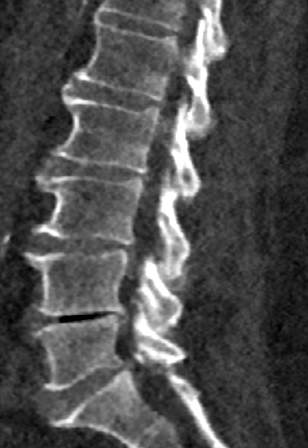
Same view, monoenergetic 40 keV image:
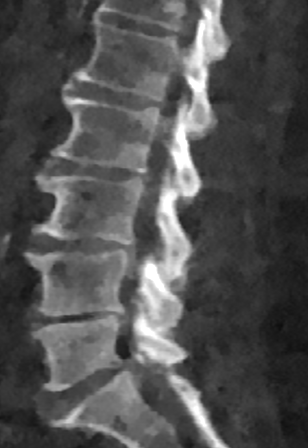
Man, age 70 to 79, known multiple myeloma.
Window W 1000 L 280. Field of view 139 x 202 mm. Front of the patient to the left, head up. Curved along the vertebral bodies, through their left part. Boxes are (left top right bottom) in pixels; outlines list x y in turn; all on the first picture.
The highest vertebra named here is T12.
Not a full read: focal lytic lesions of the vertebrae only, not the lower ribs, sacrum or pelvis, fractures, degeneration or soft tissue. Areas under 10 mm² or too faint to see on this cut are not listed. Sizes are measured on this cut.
First image: sagittal reconstruction of a spine CT, conventional image; unenhanced low-dose dual-energy scan.
The image shows T12 to L5.
Recorded lesions:
Lytic lesion, 5 x 3 mm, at (81 193 91 199). 8 x 6 mm lytic lesion, at (51 261 65 275).
Total: two lytic lesions. The largest measures 8 x 6 mm.